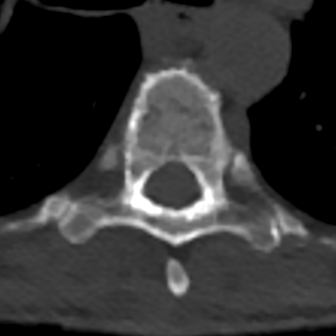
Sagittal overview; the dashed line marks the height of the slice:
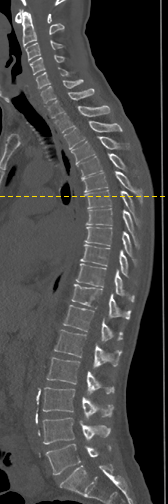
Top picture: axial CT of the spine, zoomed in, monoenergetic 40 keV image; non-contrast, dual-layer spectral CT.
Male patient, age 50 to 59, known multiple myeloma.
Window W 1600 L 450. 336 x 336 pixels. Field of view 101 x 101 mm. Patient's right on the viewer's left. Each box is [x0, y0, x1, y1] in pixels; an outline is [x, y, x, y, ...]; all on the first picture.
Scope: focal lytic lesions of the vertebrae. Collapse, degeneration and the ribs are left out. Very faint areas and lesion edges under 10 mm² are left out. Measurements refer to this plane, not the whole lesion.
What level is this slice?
Levels in the slice: T5 and T6.
The vertebra's cross-section is at [58, 67, 279, 249].
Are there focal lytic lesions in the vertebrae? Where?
No lytic lesion was outlined on this cut.